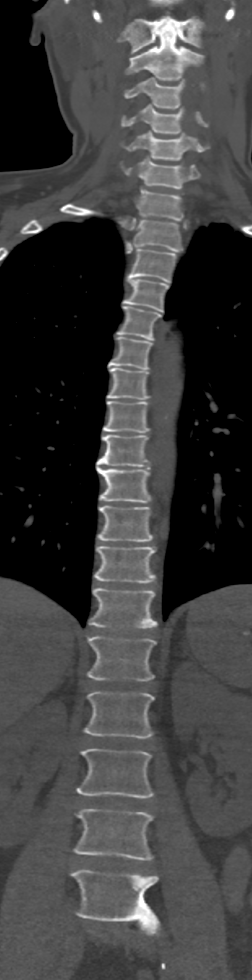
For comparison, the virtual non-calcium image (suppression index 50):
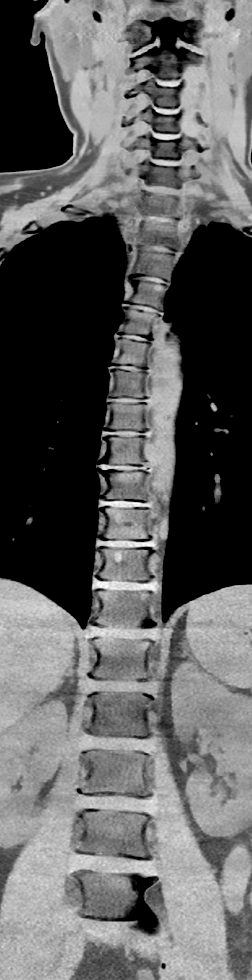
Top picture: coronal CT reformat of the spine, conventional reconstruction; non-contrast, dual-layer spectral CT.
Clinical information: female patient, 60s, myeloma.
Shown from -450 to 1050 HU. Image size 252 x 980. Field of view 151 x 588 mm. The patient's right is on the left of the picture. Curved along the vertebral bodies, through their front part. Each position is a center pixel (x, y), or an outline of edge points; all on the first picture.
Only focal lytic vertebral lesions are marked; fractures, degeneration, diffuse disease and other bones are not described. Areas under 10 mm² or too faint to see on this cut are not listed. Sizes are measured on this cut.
Levels shown: C1 to L5.
Recorded lesions:
- 5 by 2 mm focal osteolytic lesion, at center (118, 517).
- 6 by 3 mm focal osteolytic lesion, at center (117, 556).